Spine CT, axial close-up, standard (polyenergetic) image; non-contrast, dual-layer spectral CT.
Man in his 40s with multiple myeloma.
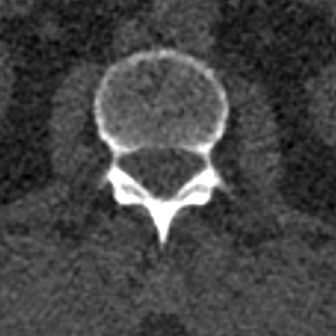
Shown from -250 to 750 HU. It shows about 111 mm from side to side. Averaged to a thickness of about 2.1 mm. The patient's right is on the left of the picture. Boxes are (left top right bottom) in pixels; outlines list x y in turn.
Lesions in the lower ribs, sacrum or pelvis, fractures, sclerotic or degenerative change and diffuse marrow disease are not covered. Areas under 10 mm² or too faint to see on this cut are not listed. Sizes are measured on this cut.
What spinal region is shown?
The slice lies in the lumbar spine.
Vertebra: (92 51 227 242).
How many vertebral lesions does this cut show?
No focal lytic lesion is marked on this image.